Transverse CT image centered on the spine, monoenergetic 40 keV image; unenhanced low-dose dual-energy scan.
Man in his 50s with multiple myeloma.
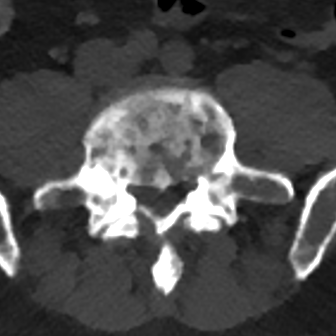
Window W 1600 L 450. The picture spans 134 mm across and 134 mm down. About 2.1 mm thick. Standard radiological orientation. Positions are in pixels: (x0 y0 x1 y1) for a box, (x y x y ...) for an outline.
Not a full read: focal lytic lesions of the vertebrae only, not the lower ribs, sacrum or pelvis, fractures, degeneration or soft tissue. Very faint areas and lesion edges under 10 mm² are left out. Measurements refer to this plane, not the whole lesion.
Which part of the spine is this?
Lumbar spine.
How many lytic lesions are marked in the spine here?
Two lytic lesions.
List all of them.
0.5 x 0.3 cm lytic lesion, at (125 146 135 154).
1.9 x 1.4 cm lytic lesion, in 5 parts (size of the first), outline (187 141 190 142 190 160 183 163 184 170 187 171 189 167 202 168 202 172 195 175 194 182 189 182 189 178 186 175 183 175 179 180 175 180 167 172 162 161 161 152 163 148 166 149 169 155 180 157 186 148), (230 176 277 194), (200 131 219 154), (141 157 157 182) and (193 119 202 132).